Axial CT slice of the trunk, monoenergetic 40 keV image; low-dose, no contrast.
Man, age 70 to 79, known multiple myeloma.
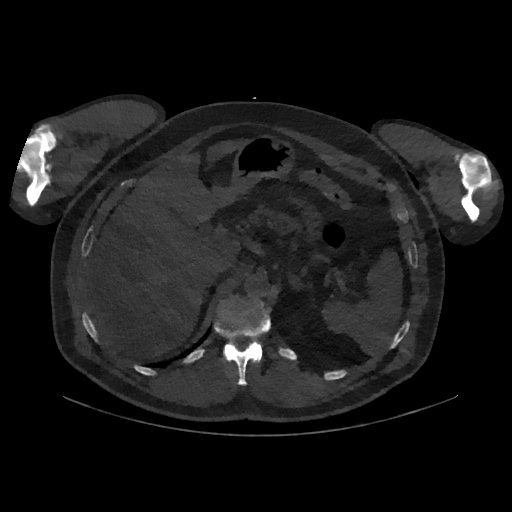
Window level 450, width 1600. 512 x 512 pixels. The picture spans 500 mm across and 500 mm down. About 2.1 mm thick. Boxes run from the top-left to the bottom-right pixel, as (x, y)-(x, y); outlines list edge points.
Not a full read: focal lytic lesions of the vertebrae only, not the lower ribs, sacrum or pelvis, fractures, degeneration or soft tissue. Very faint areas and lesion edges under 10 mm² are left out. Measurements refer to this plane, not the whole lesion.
Thoracic and lumbar spine.
Vertebra: (216, 319)-(269, 384).
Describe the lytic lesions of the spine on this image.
No lytic lesion was outlined on this cut.